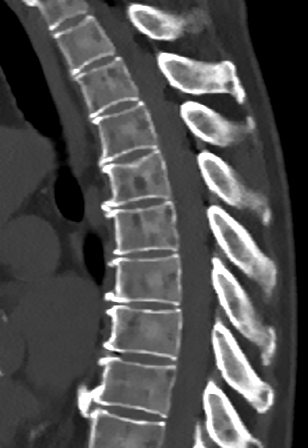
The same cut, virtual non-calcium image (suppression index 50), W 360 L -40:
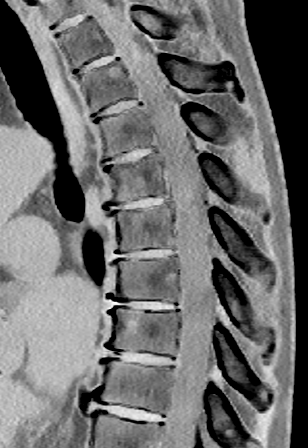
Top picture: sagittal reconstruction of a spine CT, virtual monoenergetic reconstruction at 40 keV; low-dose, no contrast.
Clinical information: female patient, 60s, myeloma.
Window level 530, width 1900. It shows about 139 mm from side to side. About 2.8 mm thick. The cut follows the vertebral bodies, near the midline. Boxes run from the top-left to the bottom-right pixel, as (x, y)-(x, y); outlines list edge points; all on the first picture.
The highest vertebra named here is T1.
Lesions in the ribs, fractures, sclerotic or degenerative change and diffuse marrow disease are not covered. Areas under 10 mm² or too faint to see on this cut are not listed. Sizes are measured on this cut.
Levels shown: T1 to T10.
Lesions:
- Lytic lesion, 0.7 x 0.6 cm, at (134, 177)-(146, 191).
- Lytic lesion, 0.7 x 0.4 cm, at (132, 214)-(140, 228).
- Lytic lesion, 0.6 x 0.4 cm, at (127, 316)-(136, 328).